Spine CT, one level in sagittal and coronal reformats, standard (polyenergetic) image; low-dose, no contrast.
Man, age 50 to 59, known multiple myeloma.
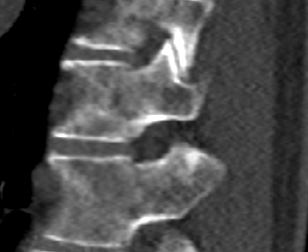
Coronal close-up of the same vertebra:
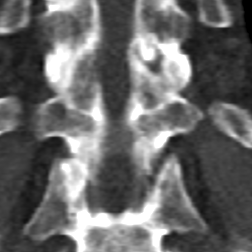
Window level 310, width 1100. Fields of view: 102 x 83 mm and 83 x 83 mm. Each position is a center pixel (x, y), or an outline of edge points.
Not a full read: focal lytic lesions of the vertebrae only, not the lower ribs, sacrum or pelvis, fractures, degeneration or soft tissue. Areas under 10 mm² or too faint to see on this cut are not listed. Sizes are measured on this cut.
Region: thoracic and lumbar spine.
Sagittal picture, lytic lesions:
Focal lytic lesion, 5 x 4 mm, at center (179, 94).
Focal lytic lesion, 6 x 4 mm, at center (134, 210).
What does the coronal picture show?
- Focal lytic lesion, 5 x 4 mm, at center (58, 110).
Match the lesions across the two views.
The lesion at center (179, 94) (sagittal) is the one at center (58, 110) (coronal): 5 mm front to back, 4 mm side to side, 4 mm tall.